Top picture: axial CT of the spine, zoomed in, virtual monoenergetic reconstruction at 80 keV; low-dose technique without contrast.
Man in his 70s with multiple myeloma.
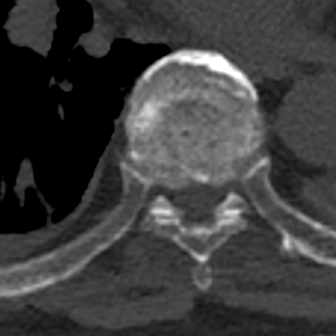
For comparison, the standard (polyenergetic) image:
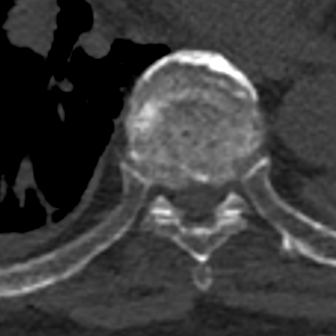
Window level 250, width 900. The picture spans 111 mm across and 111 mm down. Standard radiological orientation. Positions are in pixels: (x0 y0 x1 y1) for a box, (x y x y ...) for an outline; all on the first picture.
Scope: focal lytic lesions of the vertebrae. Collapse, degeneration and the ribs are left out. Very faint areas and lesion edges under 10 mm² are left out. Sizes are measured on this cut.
Thoracic spine.
Vertebra: (129 58 258 262).
Lesions:
No lytic lesion is recorded on this cut.